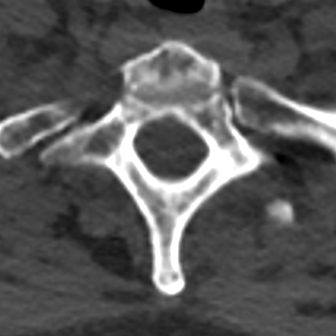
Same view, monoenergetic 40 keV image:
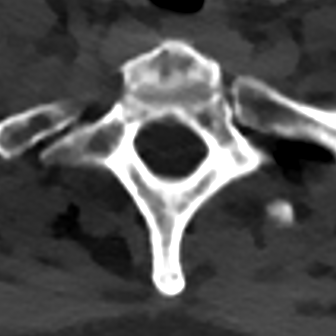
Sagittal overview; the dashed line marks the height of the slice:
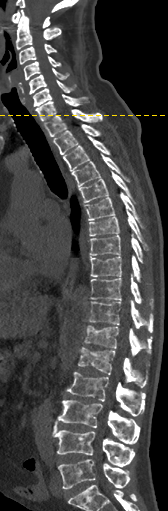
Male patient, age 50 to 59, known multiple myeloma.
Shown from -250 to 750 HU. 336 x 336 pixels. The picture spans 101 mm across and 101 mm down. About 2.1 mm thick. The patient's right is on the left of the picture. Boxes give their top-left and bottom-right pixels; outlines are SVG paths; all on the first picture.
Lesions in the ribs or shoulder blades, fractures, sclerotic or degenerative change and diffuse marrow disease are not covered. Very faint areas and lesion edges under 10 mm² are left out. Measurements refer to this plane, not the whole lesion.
Top picture: transverse CT image centered on the spine, conventional reconstruction; unenhanced low-dose dual-energy scan.
Levels in the slice: C7 and T1.
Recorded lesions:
11 x 7 mm osteolytic lesion, at x1=156 y1=51 x2=192 y2=75. 5 x 3 mm osteolytic lesion, at x1=197 y1=114 x2=211 y2=125.
Summary: two osteolytic lesions. The largest measures 11 x 7 mm.